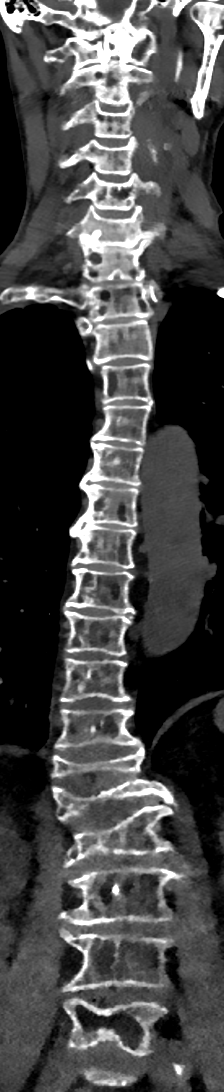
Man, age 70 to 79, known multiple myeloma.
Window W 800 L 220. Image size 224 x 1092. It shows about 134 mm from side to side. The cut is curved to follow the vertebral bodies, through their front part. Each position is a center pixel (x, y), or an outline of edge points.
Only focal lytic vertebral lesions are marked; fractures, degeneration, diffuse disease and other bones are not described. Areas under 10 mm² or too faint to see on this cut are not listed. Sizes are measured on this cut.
Coronal CT reformat of the spine, 40 keV virtual monoenergetic image; non-contrast, dual-layer spectral CT.
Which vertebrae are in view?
Levels shown: C1 to L5.
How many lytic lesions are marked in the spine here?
38 lytic lesions.
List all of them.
- Lytic lesion, 11 mm, at center (55, 54).
- Lytic lesion, 16 mm, at center (141, 47).
- Lytic lesion, 17 mm, at center (107, 79).
- Lytic lesion, 6 mm, at center (111, 46).
- Lytic lesion, 6 mm, at center (136, 73).
- Lytic lesion, 17 mm, at center (110, 118).
- Lytic lesion, 4 mm, at center (92, 149).
- Lytic lesion, 9 mm, seen as 2 separate areas, of which the first was measured, center (115, 154) and center (118, 163).
- Lytic lesion, 8 mm, at center (101, 194).
- Lytic lesion, 14 mm, at center (121, 193).
- Lytic lesion, 8 mm, at center (95, 257).
- Lytic lesion, 7 mm, at center (93, 272).
- Lytic lesion, 6 mm, at center (132, 272).
- Lytic lesion, 6 mm, at center (102, 310).
- Lytic lesion, 12 mm, seen as 2 separate areas, of which the first was measured, center (122, 295) and center (105, 296).
- Lytic lesion, 15 mm, at center (141, 299).
- Lytic lesion, 7 mm, seen as 2 separate areas, of which the first was measured, center (120, 337) and center (113, 347).
- Lytic lesion, 4 mm, at center (132, 329).
- Lytic lesion, 14 mm, at center (112, 383).
- Lytic lesion, 9 mm, seen as 2 separate areas, of which the first was measured, center (142, 390) and center (130, 373).
- Lytic lesion, 24 mm, outline (139, 409) (143, 410) (143, 416) (142, 424) (137, 427) (139, 431) (138, 436) (132, 436) (128, 431) (125, 434) (112, 434) (110, 432) (109, 429) (114, 422) (116, 426) (133, 426) (135, 424) (135, 420) (133, 418) (128, 418) (122, 413) (124, 410).
- Lytic lesion, 9 mm, at center (129, 468).
- Lytic lesion, 11 mm, seen as 2 separate areas, of which the first was measured, center (124, 511) and center (99, 504).
- Lytic lesion, 17 mm, at center (122, 550).
- Lytic lesion, 18 mm, seen as 2 separate areas, of which the first was measured, outline (98, 578) (101, 578) (102, 580) (107, 579) (110, 581) (117, 582) (120, 592) (118, 597) (112, 598) (110, 589) (102, 583) (99, 586) (98, 594) (101, 597) (104, 597) (108, 602) (105, 603) (99, 596) (92, 596) (94, 593) (93, 591) (97, 586) and center (84, 587).
- Lytic lesion, 15 mm, seen as 2 separate areas, of which the first was measured, center (98, 634) and center (77, 633).
- Lytic lesion, 12 mm, at center (75, 681).
- Lytic lesion, 9 mm, seen as 4 separate areas, of which the first was measured, center (111, 689), center (92, 687), center (95, 676) and center (105, 669).
- Lytic lesion, 7 mm, at center (72, 728).
- Lytic lesion, 16 mm, at center (105, 725).
- Lytic lesion, 5 mm, at center (62, 811).
- Lytic lesion, 5 mm, at center (73, 854).
- Lytic lesion, 9 mm, seen as 2 separate areas, of which the first was measured, center (148, 841) and center (113, 835).
- Lytic lesion, 5 mm, at center (139, 828).
- Lytic lesion, 40 mm, seen as 2 separate areas, of which the first was measured, outline (144, 874) (157, 876) (158, 883) (151, 894) (157, 899) (160, 914) (154, 914) (153, 912) (143, 914) (129, 913) (117, 916) (103, 914) (112, 907) (129, 909) (132, 905) (139, 905) (139, 902) (127, 899) (127, 895) (123, 892) (123, 886) (127, 881) (130, 881) (133, 886) (129, 890) (130, 894) (143, 893) (142, 884) (140, 883) (142, 881) (140, 879) and center (105, 891).
- Lytic lesion, 26 mm, outline (94, 938) (98, 938) (101, 944) (104, 941) (109, 941) (114, 944) (114, 960) (110, 966) (111, 976) (106, 979) (99, 979) (100, 975) (94, 969) (92, 964) (90, 953).
- Lytic lesion, 13 mm, at center (153, 958).
- Lytic lesion, 44 mm, outline (77, 1005) (82, 1005) (97, 1016) (104, 1017) (120, 1011) (126, 1011) (128, 1014) (132, 1012) (134, 1019) (143, 1031) (137, 1047) (132, 1049) (124, 1045) (120, 1035) (112, 1028) (102, 1026) (90, 1032) (84, 1032) (75, 1010).